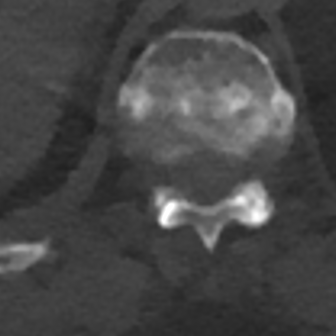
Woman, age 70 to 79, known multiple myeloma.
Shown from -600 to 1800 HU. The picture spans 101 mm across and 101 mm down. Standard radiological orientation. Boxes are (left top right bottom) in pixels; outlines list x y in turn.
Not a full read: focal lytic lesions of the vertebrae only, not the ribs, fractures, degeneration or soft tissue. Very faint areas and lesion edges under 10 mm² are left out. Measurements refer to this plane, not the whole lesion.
Axial CT slice, enlarged on the vertebra, monoenergetic 40 keV image; unenhanced low-dose dual-energy scan.
Region: thoracic spine.
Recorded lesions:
Focal lytic lesion, 15 x 8 mm, at (171 38 215 66).